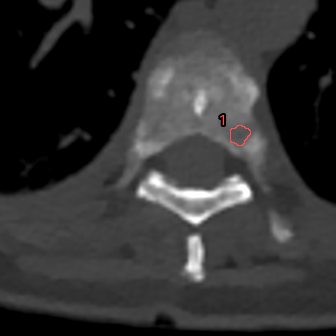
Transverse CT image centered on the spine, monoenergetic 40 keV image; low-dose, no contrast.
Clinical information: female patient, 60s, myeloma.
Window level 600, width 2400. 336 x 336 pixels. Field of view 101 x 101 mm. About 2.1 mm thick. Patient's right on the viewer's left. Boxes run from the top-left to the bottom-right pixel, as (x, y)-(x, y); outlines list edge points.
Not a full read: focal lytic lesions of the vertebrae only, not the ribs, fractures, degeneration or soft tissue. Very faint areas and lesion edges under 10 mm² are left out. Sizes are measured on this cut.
Thoracic spine.
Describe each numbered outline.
1. 0.6 x 0.5 cm focal osteolytic lesion, at (231, 126)-(249, 144).